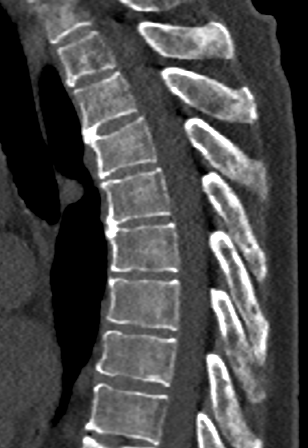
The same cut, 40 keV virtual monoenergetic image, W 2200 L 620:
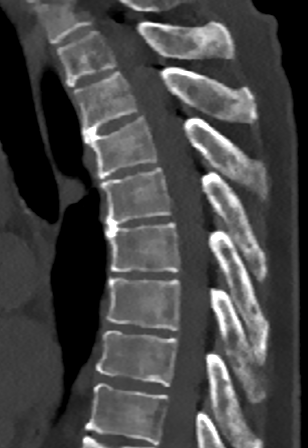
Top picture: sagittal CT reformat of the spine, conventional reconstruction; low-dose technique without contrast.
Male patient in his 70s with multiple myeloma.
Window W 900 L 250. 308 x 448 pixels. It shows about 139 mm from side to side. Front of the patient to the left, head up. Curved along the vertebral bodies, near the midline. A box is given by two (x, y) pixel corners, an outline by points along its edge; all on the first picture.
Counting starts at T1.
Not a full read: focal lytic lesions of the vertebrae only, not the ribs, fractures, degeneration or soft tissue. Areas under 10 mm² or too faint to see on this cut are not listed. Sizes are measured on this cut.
Vertebrae in view: T1 to T10.
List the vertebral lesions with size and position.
[{"label": "osteolytic lesion", "size": "0.6 x 0.4 cm", "location": "(91, 58)-(99, 69)"}]